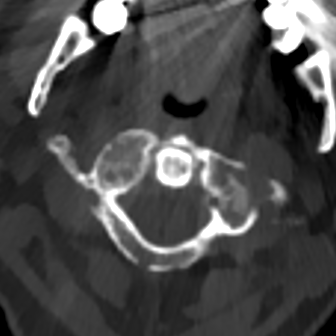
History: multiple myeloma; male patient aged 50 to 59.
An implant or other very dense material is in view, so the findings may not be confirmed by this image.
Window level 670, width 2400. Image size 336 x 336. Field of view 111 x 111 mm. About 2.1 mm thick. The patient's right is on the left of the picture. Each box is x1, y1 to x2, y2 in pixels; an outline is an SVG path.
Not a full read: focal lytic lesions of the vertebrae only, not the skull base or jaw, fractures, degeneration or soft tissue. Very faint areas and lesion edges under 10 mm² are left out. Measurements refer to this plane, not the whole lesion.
Axial CT slice, enlarged on the vertebra, 40 keV virtual monoenergetic image; non-contrast, dual-layer spectral CT.
The slice cuts parts of C1 and C2.
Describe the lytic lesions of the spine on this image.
No focal lytic lesion is marked on this image.